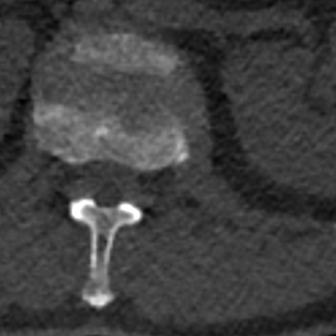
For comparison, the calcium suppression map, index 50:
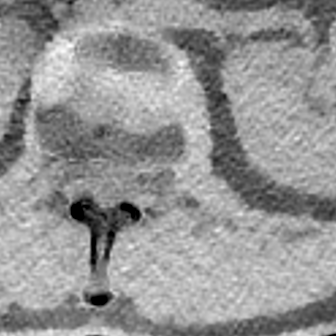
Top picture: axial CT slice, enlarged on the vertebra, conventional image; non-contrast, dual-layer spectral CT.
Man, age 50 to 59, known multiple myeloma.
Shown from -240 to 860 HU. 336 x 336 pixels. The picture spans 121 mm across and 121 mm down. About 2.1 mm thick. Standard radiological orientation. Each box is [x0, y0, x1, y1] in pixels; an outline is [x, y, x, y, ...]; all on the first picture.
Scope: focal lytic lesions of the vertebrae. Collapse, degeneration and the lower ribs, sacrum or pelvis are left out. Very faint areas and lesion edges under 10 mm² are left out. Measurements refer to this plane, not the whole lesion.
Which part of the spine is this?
Lumbar spine.
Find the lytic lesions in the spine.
No lytic lesion is recorded on this cut.